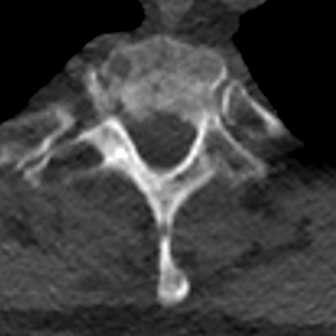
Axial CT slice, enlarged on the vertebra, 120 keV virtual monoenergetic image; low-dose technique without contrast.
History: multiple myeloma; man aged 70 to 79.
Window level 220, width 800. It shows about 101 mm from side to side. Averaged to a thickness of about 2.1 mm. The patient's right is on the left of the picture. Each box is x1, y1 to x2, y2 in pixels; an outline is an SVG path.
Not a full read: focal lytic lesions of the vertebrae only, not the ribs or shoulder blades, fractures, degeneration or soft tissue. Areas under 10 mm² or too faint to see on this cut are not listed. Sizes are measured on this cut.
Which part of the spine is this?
Region: thoracic spine.
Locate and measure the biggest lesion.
Osteolytic lesion, 7 x 6 mm, at x1=109 y1=54 x2=130 y2=77.
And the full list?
- Osteolytic lesion, 7 x 6 mm, at x1=109 y1=54 x2=130 y2=77.
- Osteolytic lesion, 5 x 3 mm, at x1=154 y1=52 x2=169 y2=66.